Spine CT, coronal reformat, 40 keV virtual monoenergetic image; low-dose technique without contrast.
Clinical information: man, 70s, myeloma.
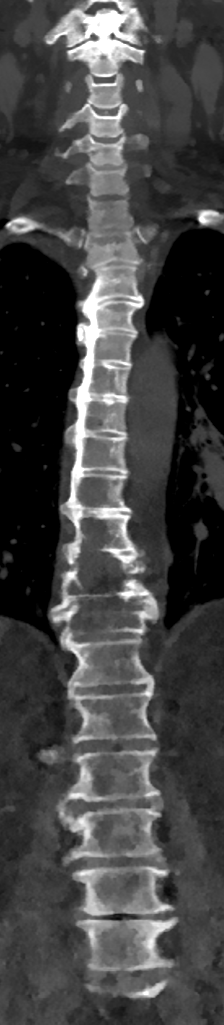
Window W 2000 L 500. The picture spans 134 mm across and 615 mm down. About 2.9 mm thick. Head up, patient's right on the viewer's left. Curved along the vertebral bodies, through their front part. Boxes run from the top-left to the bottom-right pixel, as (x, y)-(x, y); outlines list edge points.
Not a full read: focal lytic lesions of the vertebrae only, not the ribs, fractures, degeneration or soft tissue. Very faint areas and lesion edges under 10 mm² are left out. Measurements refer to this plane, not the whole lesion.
Vertebrae in view: C1 to L5.
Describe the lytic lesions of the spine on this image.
- 0.9 x 0.7 cm lytic lesion, at (87, 417)-(101, 428).
- 2.0 x 1.8 cm lytic lesion, outline (85, 477) (101, 478) (106, 481) (105, 489) (107, 502) (91, 506) (79, 499) (79, 487).
- 2.1 x 1.8 cm lytic lesion, at (81, 517)-(110, 548).
- 3.6 x 2.1 cm lytic lesion, in 2 parts (size of the first), outline (79, 560) (104, 560) (106, 562) (112, 560) (113, 563) (118, 564) (118, 574) (125, 575) (120, 583) (120, 590) (99, 594) (69, 593) (68, 587) (72, 582) (80, 589) (83, 588) (78, 576) and outline (85, 596) (87, 596) (90, 599) (92, 598) (97, 598) (95, 598) (93, 600) (94, 601) (97, 601) (98, 600) (100, 601) (102, 598) (110, 597) (111, 596) (117, 596) (125, 602) (128, 602) (131, 598) (141, 598) (139, 598) (133, 602) (135, 608) (132, 610) (128, 610) (122, 608) (120, 610) (110, 611) (109, 609) (107, 609) (104, 613) (101, 613) (98, 610) (93, 609) (90, 611) (87, 611) (86, 610) (82, 612) (80, 614) (81, 618) (83, 620) (86, 620) (88, 617) (91, 616) (91, 619) (93, 624) (93, 625) (89, 626) (87, 630) (83, 631) (81, 628) (78, 629) (72, 628) (71, 627) (71, 622) (73, 616) (76, 614) (82, 607) (80, 604) (81, 600) (83, 600) (86, 602) (89, 600) (87, 598) (83, 598) (83, 597).
- 0.6 x 0.2 cm lytic lesion, at (122, 650)-(128, 657).
- 1.5 x 0.8 cm lytic lesion, at (92, 775)-(109, 795).
- 1.3 x 0.8 cm lytic lesion, at (94, 820)-(112, 832).
- 0.5 x 0.3 cm lytic lesion, at (133, 824)-(138, 831).
- 0.9 x 0.6 cm lytic lesion, at (126, 873)-(138, 883).